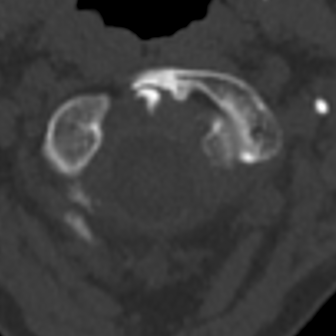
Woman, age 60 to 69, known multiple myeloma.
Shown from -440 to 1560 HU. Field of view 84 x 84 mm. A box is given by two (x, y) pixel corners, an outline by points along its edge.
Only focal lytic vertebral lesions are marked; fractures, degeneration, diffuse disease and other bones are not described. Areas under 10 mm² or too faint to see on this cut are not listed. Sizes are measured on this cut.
Transverse CT image centered on the spine, conventional image; unenhanced low-dose dual-energy scan.
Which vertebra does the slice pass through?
Level: C1.
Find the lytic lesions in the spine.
No lytic lesion is recorded on this cut.